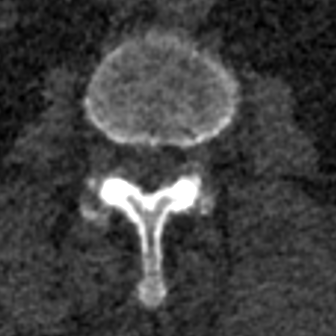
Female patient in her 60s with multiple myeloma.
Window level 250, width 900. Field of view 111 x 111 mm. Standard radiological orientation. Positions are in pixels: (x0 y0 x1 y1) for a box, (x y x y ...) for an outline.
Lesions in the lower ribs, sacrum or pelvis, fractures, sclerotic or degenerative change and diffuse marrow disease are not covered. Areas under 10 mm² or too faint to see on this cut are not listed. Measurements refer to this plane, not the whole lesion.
Spine CT, axial close-up, conventional reconstruction; low-dose, no contrast.
The slice lies in the lumbar spine.
The vertebra's cross-section is at (83 31 238 305).
Spine lesions on this image:
No lytic lesion is recorded on this cut.